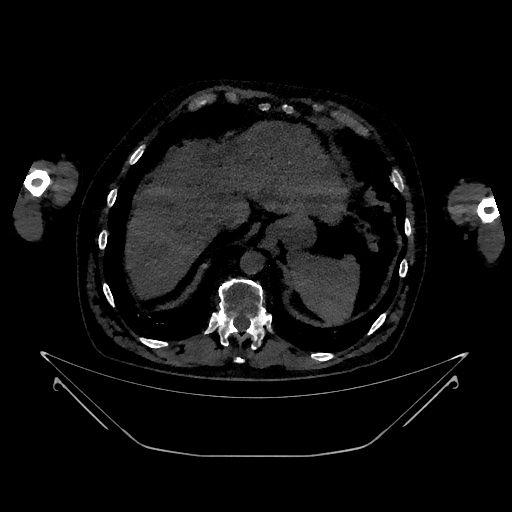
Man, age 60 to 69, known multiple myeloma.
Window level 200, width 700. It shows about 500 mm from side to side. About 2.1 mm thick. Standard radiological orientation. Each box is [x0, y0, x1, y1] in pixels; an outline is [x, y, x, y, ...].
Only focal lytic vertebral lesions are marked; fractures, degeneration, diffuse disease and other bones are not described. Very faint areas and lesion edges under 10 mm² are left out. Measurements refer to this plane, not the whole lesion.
Axial CT slice of the trunk, 40 keV virtual monoenergetic image; low-dose technique without contrast.
Region: thoracic spine.
The vertebra's cross-section is at [218, 279, 265, 349].
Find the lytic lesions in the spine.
42 x 31 mm focal lytic lesion, outline [241, 282, 251, 285, 253, 288, 254, 287, 254, 294, 260, 296, 259, 302, 257, 300, 255, 301, 257, 315, 255, 315, 254, 306, 253, 312, 241, 314, 240, 310, 242, 309, 242, 306, 238, 302, 237, 303, 236, 300, 234, 303, 231, 303, 232, 309, 228, 309, 229, 305, 224, 300, 226, 293, 225, 292, 223, 294, 223, 290, 224, 289, 226, 291, 234, 283].